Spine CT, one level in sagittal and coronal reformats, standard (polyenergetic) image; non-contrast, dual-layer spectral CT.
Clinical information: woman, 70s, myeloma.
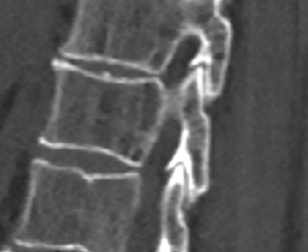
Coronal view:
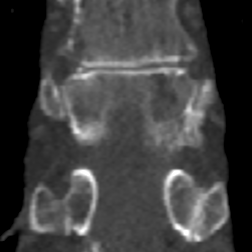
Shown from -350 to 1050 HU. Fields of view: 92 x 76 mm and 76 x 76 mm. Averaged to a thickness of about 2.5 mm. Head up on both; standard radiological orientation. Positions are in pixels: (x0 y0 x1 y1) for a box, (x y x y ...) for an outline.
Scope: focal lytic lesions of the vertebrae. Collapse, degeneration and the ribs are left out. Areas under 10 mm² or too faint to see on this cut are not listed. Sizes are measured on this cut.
Region: thoracic spine.
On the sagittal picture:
- 9 mm osteolytic lesion, at (93 24 106 52).
- 9 mm osteolytic lesion, at (99 86 120 114); attenuation near 0 HU.
- 6 mm osteolytic lesion, at (119 135 131 152).
- 14 mm osteolytic lesion, at (143 83 155 128); attenuation near 30 HU.
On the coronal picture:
- 8 mm osteolytic lesion, at (72 32 84 57).
- 14 mm osteolytic lesion, at (151 74 177 119); attenuation near 10 HU.
- 7 mm osteolytic lesion, at (71 196 86 219).
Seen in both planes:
Sagittal (143 83 155 128) matches coronal (151 74 177 119); AP 4 mm, transverse 8 mm, craniocaudal 14 mm.